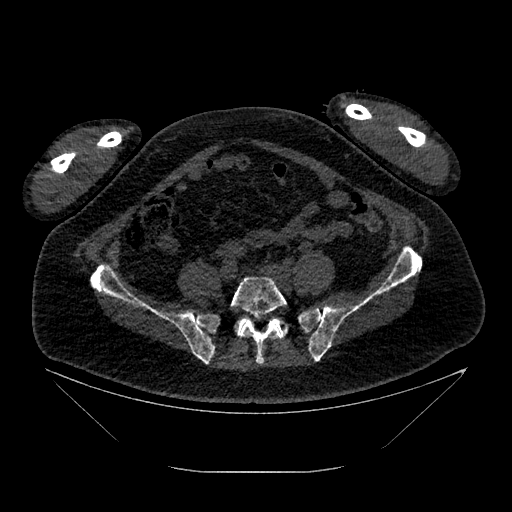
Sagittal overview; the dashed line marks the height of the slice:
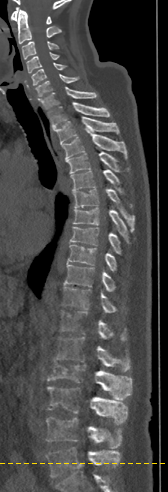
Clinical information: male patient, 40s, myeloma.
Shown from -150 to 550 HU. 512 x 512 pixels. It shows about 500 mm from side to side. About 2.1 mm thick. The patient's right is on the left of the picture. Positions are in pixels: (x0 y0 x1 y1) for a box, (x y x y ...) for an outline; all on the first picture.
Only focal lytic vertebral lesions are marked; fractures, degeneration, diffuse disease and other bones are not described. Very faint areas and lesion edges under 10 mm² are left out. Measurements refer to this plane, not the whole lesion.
First image: axial CT slice of the trunk, conventional image; low-dose technique without contrast.
The slice passes through L5.
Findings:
| Label | Size on this cut | Position |
|---|---|---|
| focal osteolytic lesion | 19 x 10 mm | (251 300 269 310) |
| focal osteolytic lesion | 5 x 4 mm | (262 287 265 290) |